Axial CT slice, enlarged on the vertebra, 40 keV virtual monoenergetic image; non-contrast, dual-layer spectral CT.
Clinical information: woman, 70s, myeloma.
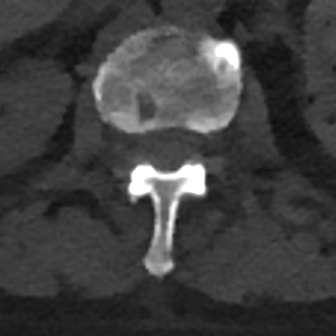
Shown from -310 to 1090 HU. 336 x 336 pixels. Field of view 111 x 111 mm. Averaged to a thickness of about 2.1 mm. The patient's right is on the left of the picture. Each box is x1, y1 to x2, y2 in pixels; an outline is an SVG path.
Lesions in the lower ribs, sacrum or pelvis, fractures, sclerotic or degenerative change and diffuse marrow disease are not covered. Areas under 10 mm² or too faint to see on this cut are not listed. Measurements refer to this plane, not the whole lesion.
Lumbar spine.
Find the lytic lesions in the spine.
Focal osteolytic lesion, 9 x 5 mm, at x1=137 y1=94 x2=153 y2=117.
Total: one focal osteolytic lesion.